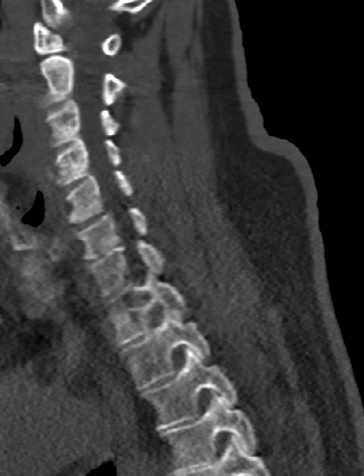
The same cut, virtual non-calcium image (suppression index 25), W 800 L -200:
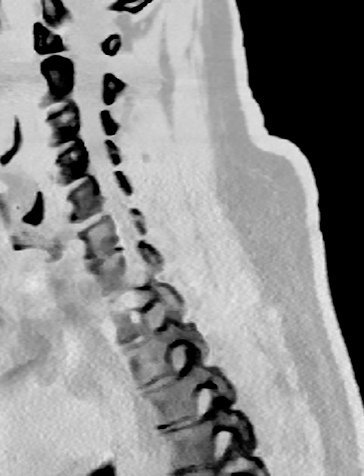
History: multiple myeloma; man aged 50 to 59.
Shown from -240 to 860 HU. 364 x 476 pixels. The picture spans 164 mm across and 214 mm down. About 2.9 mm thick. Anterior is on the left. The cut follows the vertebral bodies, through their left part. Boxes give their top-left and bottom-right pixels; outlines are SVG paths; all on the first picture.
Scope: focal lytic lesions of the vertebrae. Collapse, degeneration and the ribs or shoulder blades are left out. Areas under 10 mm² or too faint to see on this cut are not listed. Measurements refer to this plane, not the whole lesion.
First image: spine CT, sagittal reformat, conventional image; non-contrast, dual-layer spectral CT.
Vertebrae in view: C1 to T5.
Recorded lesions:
- Osteolytic lesion, 10 mm, at x1=123 y1=292 x2=142 y2=307.